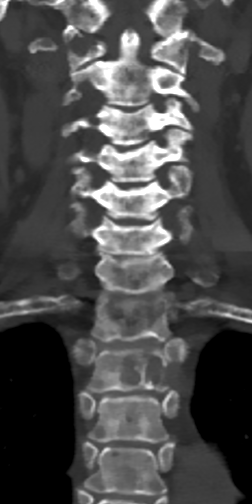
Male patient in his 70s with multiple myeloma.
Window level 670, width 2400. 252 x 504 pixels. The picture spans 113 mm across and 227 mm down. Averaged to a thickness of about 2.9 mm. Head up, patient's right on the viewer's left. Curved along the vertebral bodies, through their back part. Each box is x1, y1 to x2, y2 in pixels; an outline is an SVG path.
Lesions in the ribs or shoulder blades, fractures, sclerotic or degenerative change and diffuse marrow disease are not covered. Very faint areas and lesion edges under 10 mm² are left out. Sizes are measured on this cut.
Coronal reconstruction of a spine CT, 40 keV virtual monoenergetic image; low-dose technique without contrast.
Vertebrae in view: C1 to T4.
Levels:
C1: x1=28 y1=25 x2=224 y2=72; C2: x1=63 y1=34 x2=196 y2=108; C3: x1=60 y1=98 x2=192 y2=144; C4: x1=74 y1=130 x2=192 y2=181; C5: x1=71 y1=166 x2=191 y2=219; C6: x1=70 y1=207 x2=192 y2=254; C7: x1=58 y1=252 x2=216 y2=293; T1: x1=91 y1=295 x2=170 y2=341; T2: x1=89 y1=349 x2=168 y2=392; T3: x1=89 y1=396 x2=168 y2=442; T4: x1=84 y1=447 x2=166 y2=494
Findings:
- 13 mm focal lytic lesion, at x1=67 y1=35 x2=94 y2=55.
- 14 mm focal lytic lesion, at x1=147 y1=356 x2=164 y2=384.
- 5 mm focal lytic lesion, at x1=95 y1=430 x2=105 y2=437.